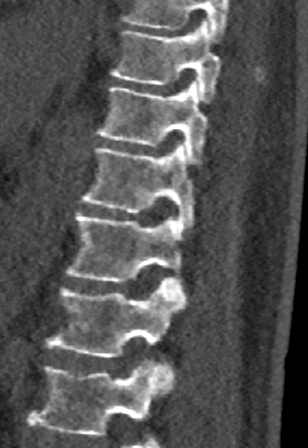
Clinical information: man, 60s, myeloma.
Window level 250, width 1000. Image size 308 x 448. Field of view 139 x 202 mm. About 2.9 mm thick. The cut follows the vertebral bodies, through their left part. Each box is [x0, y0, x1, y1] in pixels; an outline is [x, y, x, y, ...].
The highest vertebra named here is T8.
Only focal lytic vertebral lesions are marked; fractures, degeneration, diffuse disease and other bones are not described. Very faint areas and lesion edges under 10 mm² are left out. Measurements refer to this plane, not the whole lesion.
Spine CT, sagittal reformat, conventional reconstruction; low-dose, no contrast.
The image shows T8 to L2.
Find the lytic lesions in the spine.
10 x 7 mm osteolytic lesion, at [134, 113, 153, 131]; attenuation near 80 HU. Osteolytic lesion, 11 x 7 mm, at [87, 332, 110, 346]; attenuation near 80 HU. 12 x 8 mm osteolytic lesion, outline [106, 301, 112, 301, 113, 304, 118, 307, 117, 312, 113, 311, 111, 313, 113, 319, 108, 324, 102, 325, 100, 322, 103, 310, 100, 306, 104, 305]; attenuation near 60 HU.
In all, three osteolytic lesions on this image.